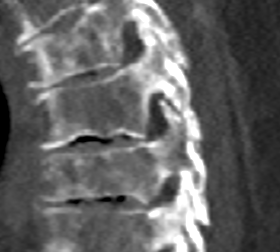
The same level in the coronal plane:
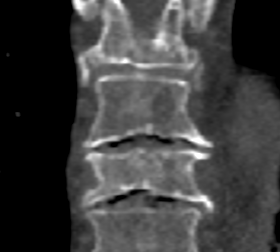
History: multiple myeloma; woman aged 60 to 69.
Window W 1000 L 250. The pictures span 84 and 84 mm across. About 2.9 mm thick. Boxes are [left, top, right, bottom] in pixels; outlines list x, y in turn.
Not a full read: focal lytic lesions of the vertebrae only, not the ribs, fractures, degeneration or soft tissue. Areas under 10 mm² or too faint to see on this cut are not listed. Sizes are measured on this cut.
Sagittal and coronal CT close-ups of one vertebra, conventional image; unenhanced low-dose dual-energy scan.
Thoracic spine.
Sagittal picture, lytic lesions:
10 mm lytic lesion, outline [89, 32, 96, 36, 100, 48, 87, 55, 99, 60, 79, 62, 76, 50, 91, 47]. Lytic lesion, 12 mm, outline [104, 91, 121, 105, 125, 115, 121, 120, 108, 121, 102, 128, 92, 128, 88, 119, 95, 116, 100, 106, 98, 100]; attenuation near 50 HU. Lytic lesion, 7 mm, in 2 parts (size of the first), [62, 160, 77, 182] and [94, 156, 107, 166]. Lytic lesion, partly shown, at [78, 218, 105, 251]; attenuation near 60 HU.
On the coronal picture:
11 mm lytic lesion, at [153, 91, 174, 126]; attenuation near 50 HU.
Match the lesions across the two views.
Sagittal [88, 91, 125, 128] matches coronal [153, 91, 174, 126]; AP 11 mm, transverse 6 mm, craniocaudal 11 mm.